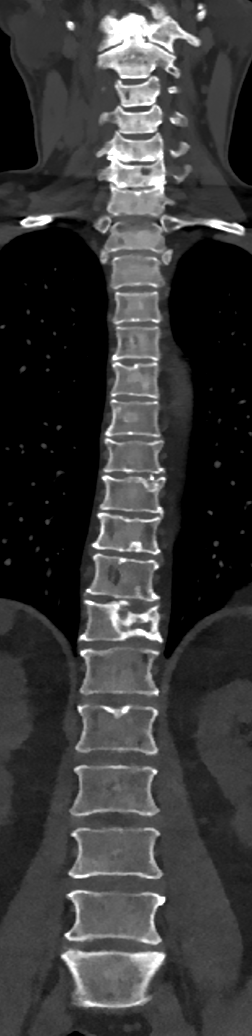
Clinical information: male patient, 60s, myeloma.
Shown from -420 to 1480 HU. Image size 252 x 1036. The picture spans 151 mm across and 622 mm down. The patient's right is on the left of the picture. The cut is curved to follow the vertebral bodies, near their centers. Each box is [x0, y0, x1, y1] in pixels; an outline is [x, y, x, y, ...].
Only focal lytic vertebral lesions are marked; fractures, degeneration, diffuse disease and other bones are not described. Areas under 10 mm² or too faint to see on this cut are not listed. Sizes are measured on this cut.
Coronal reconstruction of a spine CT, monoenergetic 40 keV image; low-dose technique without contrast.
Levels shown: C1 to L5.
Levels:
C1: [100, 14, 200, 51]
C2: [97, 22, 179, 77]
C3: [115, 77, 177, 106]
C4: [100, 105, 187, 133]
C5: [96, 131, 188, 161]
C6: [98, 157, 191, 187]
C7: [107, 184, 173, 215]
T1: [105, 222, 164, 252]
T2: [110, 255, 164, 287]
T3: [113, 292, 161, 323]
T4: [113, 327, 160, 359]
T5: [111, 363, 159, 397]
T6: [106, 400, 159, 436]
T7: [104, 439, 162, 473]
T8: [100, 475, 165, 513]
T9: [93, 513, 161, 553]
T10: [86, 554, 158, 600]
T11: [80, 601, 162, 641]
T12: [80, 648, 158, 694]
L1: [76, 705, 157, 753]
L2: [70, 765, 158, 815]
L3: [69, 828, 161, 877]
L4: [65, 891, 164, 943]
L5: [61, 934, 164, 1007]
Lesions:
Focal lytic lesion, 6 by 4 mm, at [141, 168, 149, 174]. Focal lytic lesion, 5 by 3 mm, at [116, 225, 123, 230]. 10 by 6 mm focal lytic lesion, at [105, 523, 114, 538]. Focal lytic lesion, 12 by 7 mm, at [142, 523, 153, 542]. Focal lytic lesion, 13 by 8 mm, at [108, 565, 120, 585]. Focal lytic lesion, 8 by 6 mm, at [118, 607, 129, 618]. 12 by 5 mm focal lytic lesion, at [131, 623, 150, 630]. 6 by 4 mm focal lytic lesion, at [141, 654, 148, 662].
In all, eight focal lytic lesions on this image.